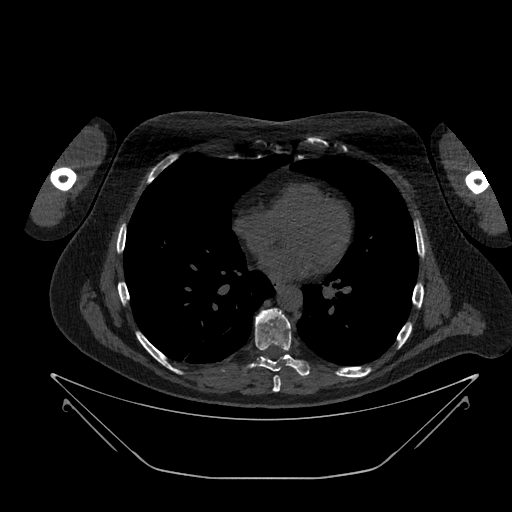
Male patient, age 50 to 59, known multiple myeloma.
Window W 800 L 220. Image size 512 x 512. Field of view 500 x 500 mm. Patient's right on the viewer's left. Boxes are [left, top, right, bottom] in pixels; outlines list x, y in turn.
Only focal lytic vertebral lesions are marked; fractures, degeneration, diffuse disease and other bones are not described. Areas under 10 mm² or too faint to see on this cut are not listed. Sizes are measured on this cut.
CT, axial slice, full field of view, conventional reconstruction; low-dose technique without contrast.
The slice lies in the thoracic spine.
Vertebra: [251, 309, 308, 374].
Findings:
Focal lytic lesion, 0.4 x 0.4 cm, at [258, 341, 261, 344].
Focal lytic lesion, 2.2 x 1.2 cm, seen as 3 separate areas, of which the first was measured, [259, 317, 277, 333], [283, 329, 288, 334] and [271, 337, 274, 340].
Focal lytic lesion, 1.3 x 0.7 cm, at [275, 360, 285, 367].